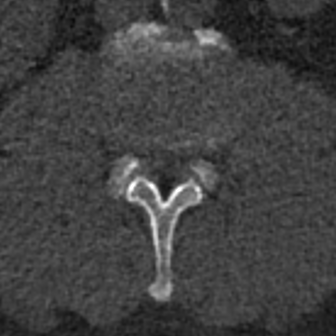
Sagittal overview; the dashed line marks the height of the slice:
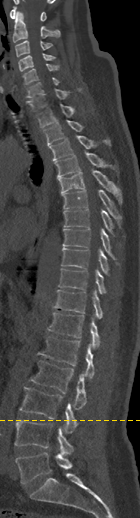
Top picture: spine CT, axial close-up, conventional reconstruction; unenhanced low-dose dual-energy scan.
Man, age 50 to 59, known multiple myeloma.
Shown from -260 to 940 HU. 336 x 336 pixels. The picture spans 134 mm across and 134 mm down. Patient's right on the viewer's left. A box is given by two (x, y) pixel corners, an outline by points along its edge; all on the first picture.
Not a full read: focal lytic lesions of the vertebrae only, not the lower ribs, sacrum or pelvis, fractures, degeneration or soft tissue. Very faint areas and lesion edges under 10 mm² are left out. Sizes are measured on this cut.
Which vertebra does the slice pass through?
Levels in the slice: L3 and L4.
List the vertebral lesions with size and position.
No lytic lesion is recorded on this cut.